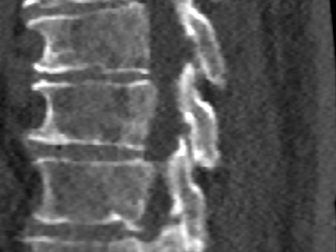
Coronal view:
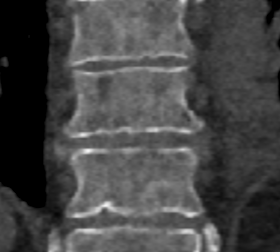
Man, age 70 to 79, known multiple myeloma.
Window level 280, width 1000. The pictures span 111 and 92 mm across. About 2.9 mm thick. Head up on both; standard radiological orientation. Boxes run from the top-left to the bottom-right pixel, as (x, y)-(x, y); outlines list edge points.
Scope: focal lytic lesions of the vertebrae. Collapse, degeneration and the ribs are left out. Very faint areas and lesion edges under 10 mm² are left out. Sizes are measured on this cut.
Sagittal and coronal CT close-ups of one vertebra, conventional image; unenhanced low-dose dual-energy scan.
The pictures show the thoracic spine.
The pictures are centered on T9. Neighbors in view: T7, T8, T10 and T11.
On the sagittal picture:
Osteolytic lesion, 0.5 x 0.3 cm, seen as 2 separate areas, of which the first was measured, (70, 20)-(81, 33) and (71, 35)-(81, 49).
Osteolytic lesion, 0.5 x 0.4 cm, at (107, 52)-(119, 67).
Osteolytic lesion, 0.9 x 0.7 cm, at (53, 89)-(75, 111).
Osteolytic lesion, 0.6 x 0.5 cm, at (103, 127)-(119, 141).
Osteolytic lesion, 1.0 x 0.5 cm, at (113, 89)-(128, 116).
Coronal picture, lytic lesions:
- Osteolytic lesion, 0.8 x 0.5 cm, at (87, 114)-(108, 129).
- Osteolytic lesion, 0.9 x 0.5 cm, at (97, 76)-(111, 101).
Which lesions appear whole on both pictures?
Sagittal (103, 127)-(119, 141) matches coronal (87, 114)-(108, 129); AP 5 mm, transverse 7 mm, craniocaudal 5 mm.
The lesion at (113, 89)-(128, 116) (sagittal) is the one at (97, 76)-(111, 101) (coronal): 5 mm front to back, 5 mm side to side, 9 mm tall.